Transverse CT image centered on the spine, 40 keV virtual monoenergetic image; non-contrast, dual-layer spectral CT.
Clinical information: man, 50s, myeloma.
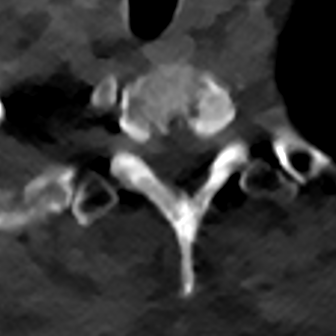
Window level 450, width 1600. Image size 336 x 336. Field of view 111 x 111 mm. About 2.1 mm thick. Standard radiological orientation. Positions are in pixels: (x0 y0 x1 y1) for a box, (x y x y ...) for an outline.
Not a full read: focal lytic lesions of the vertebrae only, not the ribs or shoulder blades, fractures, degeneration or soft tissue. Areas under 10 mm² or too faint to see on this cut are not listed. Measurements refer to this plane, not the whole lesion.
Region: thoracic spine.
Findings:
[{"label": "osteolytic lesion", "size": "8 x 6 mm", "location": "(128 97 145 119)"},
{"label": "osteolytic lesion", "size": "5 x 3 mm", "location": "(189 101 198 117)"}]